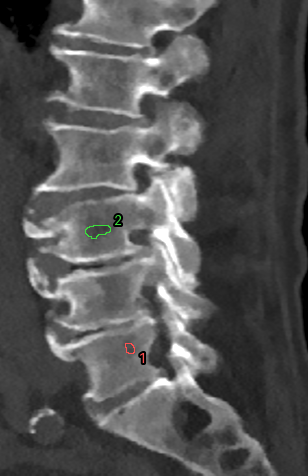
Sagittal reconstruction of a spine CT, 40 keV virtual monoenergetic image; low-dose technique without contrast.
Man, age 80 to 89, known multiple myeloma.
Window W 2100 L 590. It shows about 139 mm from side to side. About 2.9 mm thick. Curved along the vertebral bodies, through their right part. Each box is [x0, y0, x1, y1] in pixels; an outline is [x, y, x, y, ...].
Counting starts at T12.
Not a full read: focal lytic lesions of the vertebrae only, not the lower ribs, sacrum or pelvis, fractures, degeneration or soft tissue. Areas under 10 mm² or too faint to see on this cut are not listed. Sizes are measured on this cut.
Levels shown: T12 to L5.
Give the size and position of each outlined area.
1. 5 mm focal lytic lesion, at [126, 344, 133, 352].
2. 11 mm focal lytic lesion, at [86, 226, 109, 237].